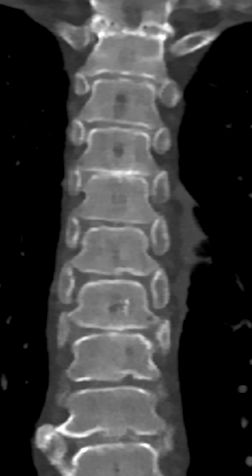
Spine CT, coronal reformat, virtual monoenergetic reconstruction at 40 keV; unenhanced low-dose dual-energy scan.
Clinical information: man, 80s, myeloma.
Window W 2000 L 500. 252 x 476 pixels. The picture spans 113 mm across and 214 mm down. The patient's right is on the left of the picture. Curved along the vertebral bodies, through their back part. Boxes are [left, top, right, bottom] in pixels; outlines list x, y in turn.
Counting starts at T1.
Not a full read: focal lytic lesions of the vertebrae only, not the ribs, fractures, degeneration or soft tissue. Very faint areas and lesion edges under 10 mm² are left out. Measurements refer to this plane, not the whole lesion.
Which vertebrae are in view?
Vertebrae in view: T1 to T10.
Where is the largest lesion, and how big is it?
No lytic lesion is recorded on this cut.